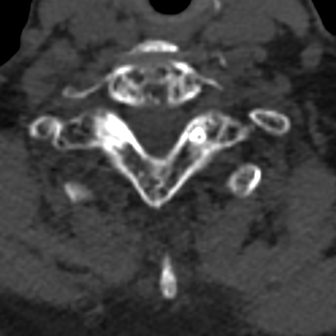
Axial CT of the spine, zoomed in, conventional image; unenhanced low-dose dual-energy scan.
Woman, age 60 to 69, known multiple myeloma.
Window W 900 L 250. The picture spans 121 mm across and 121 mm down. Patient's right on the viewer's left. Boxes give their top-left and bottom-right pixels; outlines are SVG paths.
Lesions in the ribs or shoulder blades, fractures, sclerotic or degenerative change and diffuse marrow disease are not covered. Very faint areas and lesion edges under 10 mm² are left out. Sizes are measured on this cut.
Cervical and thoracic spine.
Spine lesions on this image:
9 x 5 mm focal osteolytic lesion, in 2 parts (size of the first), x1=144 y1=84 x2=167 y2=102 and x1=130 y1=71 x2=143 y2=80.
In all, one focal osteolytic lesion on this image.